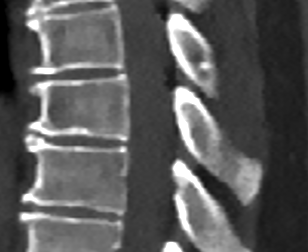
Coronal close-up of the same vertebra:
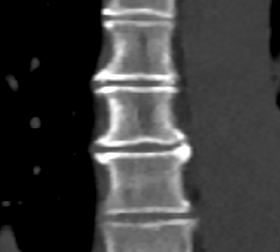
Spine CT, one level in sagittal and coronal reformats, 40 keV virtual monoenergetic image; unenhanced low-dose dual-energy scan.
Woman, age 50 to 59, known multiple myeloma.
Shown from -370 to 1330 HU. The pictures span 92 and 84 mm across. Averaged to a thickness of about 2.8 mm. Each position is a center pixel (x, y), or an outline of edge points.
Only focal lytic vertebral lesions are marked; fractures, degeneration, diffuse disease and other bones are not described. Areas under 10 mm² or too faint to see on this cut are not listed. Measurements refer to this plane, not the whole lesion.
Region: thoracic spine.
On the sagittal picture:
- 8 mm lytic lesion, at center (58, 38).
- 9 mm lytic lesion, at center (58, 106).
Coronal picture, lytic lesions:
- 8 mm lytic lesion, at center (142, 45).
- 10 mm lytic lesion, at center (145, 113).
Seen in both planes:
The lesion at center (58, 38) (sagittal) is the one at center (142, 45) (coronal): 4 mm front to back, 2 mm side to side, 8 mm tall.
The lesion at center (58, 106) (sagittal) is the one at center (145, 113) (coronal): 5 mm front to back, 4 mm side to side, 9 mm tall.